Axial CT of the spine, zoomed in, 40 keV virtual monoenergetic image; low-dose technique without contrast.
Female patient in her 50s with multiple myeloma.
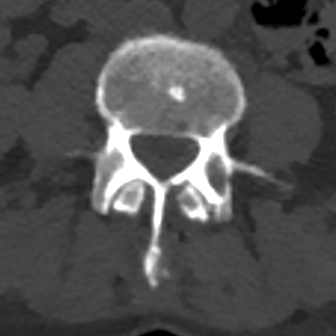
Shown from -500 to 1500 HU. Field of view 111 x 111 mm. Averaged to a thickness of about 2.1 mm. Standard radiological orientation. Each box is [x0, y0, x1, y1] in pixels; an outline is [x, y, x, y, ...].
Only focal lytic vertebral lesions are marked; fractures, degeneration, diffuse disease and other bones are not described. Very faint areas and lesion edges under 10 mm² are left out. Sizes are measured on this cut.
Region: lumbar spine.
Vertebra: [90, 34, 263, 273].
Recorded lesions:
No lytic lesion was outlined on this cut.